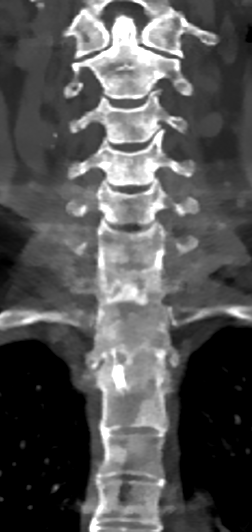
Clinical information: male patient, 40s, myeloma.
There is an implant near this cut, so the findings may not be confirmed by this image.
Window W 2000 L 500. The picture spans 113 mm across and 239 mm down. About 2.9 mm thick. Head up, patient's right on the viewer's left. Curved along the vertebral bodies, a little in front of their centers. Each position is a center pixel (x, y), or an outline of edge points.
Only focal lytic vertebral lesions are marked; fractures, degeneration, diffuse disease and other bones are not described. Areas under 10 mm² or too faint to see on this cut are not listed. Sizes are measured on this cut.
Spine CT, coronal reformat, monoenergetic 40 keV image; low-dose technique without contrast.
Levels shown: C1 to T6.
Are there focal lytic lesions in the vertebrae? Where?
Focal osteolytic lesion, 8 x 5 mm, at center (125, 491).
In all, one focal osteolytic lesion on this image.